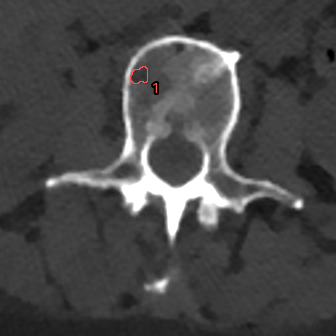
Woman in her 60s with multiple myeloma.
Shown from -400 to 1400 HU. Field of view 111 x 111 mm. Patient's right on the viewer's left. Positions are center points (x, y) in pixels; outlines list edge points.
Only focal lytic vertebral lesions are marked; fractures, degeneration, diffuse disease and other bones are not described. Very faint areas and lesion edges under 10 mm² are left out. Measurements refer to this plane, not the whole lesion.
Axial CT slice, enlarged on the vertebra, monoenergetic 40 keV image; low-dose technique without contrast.
Region: lumbar spine.
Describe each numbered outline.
1. Focal lytic lesion, 6 x 5 mm, at center (138, 74).